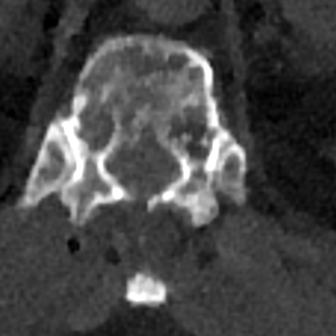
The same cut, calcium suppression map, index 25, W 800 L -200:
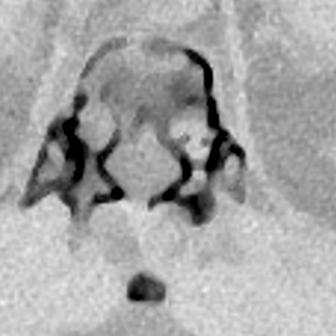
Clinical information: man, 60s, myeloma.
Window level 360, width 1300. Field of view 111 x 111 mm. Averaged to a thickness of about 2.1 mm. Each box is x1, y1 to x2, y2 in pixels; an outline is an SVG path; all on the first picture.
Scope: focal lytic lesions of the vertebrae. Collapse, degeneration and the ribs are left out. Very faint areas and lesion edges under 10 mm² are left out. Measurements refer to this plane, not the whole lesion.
Top picture: transverse CT image centered on the spine, 40 keV virtual monoenergetic image; unenhanced low-dose dual-energy scan.
Region: thoracic spine.
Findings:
| Finding | Size | Location |
|---|---|---|
| lytic lesion | 2.6 x 1.1 cm | outline M90 73L108 74V80L100 85L97 104L108 105L106 110L114 122V130L108 142L98 149L91 148L80 136L82 128L80 112L90 102L89 91L83 86V80Z |
| lytic lesion | 2.2 x 0.9 cm | outline M125 47H140L141 53L150 57L159 55L167 60L171 55H183L187 60L181 69H170L166 72L154 70L146 75H137L129 64L121 62V54Z |
| lytic lesion | 0.5 x 0.2 cm | x1=122 y1=112 x2=132 y2=124 |
| lytic lesion | 1.7 x 1.3 cm | outline M190 109L199 110L200 121L206 125V130L200 140L208 151L204 158H196L189 153L186 147L192 139L189 134L184 132L178 137L169 136L172 121L178 118L181 123H184Z |